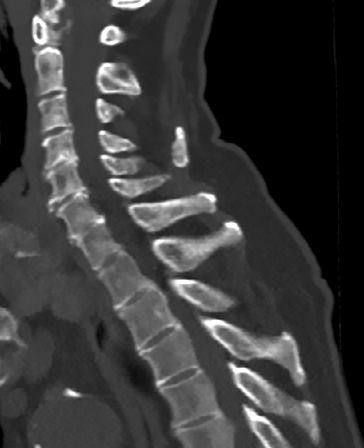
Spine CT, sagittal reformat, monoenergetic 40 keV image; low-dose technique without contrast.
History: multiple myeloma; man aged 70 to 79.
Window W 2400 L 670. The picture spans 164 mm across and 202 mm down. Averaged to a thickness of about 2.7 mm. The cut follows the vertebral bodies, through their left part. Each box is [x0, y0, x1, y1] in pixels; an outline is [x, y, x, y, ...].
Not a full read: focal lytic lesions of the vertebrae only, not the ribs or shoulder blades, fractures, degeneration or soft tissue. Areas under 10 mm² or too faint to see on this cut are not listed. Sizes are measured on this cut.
Levels shown: C1 to T5.
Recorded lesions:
6 x 4 mm lytic lesion, at [57, 175, 66, 187]. Lytic lesion, partly visible, at [193, 430, 211, 447].
In all, two lytic lesions on this image.